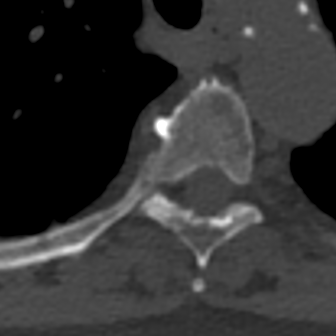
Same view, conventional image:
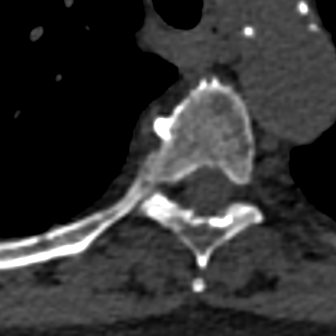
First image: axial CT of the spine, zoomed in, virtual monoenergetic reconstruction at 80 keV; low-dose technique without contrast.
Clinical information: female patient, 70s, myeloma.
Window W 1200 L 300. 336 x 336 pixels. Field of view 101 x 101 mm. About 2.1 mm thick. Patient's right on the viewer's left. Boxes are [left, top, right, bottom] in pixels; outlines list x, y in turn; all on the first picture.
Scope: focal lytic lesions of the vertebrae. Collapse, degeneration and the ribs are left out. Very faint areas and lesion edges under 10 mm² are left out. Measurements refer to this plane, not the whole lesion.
The slice lies in the thoracic spine.
The vertebra's cross-section is at [144, 80, 261, 267].
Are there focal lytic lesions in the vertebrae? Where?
Focal lytic lesion, 11 mm, at [184, 224, 221, 248]. 8 mm focal lytic lesion, at [210, 93, 231, 115].
In all, two focal lytic lesions on this image. The largest measures 11 mm.